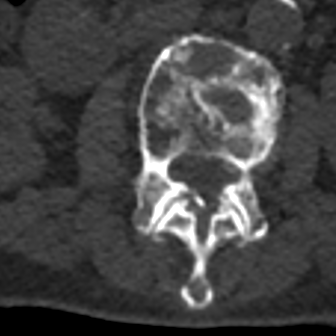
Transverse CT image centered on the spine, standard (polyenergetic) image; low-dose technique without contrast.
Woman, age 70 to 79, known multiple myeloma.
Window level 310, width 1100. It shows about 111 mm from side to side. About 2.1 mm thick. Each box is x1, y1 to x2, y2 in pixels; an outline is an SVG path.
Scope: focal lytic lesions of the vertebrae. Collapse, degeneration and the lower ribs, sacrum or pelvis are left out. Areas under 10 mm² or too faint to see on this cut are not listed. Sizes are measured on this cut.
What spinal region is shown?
Lumbar spine.
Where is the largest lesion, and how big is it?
1.7 x 1.2 cm lytic lesion, in 2 parts (size of the first), x1=185 y1=43 x2=233 y2=78 and x1=194 y1=127 x2=215 y2=146.
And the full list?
- 1.2 x 1.0 cm lytic lesion, in 2 parts (size of the first), x1=147 y1=120 x2=180 y2=151 and outline M156 76H168L172 85L158 96L154 109L148 110L146 99L149 87Z.
- 1.7 x 1.2 cm lytic lesion, in 2 parts (size of the first), x1=185 y1=43 x2=233 y2=78 and x1=194 y1=127 x2=215 y2=146.